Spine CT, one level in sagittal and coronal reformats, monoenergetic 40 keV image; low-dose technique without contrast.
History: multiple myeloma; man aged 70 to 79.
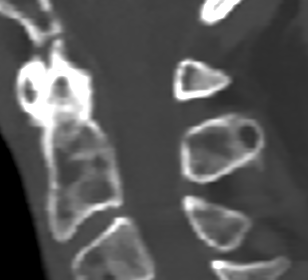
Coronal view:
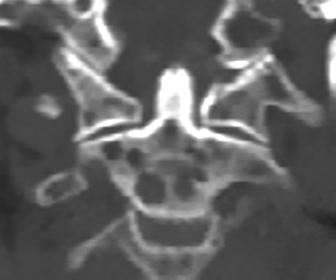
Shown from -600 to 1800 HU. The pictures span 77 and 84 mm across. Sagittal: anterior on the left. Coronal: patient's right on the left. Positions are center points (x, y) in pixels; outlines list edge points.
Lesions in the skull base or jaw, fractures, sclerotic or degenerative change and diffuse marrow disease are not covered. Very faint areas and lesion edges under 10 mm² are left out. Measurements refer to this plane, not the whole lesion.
Cervical spine.
The pictures are centered on C2. Neighbors in view: C1, C3 and C4.
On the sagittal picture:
10 x 7 mm osteolytic lesion, in 3 parts (size of the first), center (69, 168), center (95, 190) and center (62, 204).
5 x 4 mm osteolytic lesion, at center (93, 257).
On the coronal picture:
- 15 x 7 mm osteolytic lesion, in 3 parts (size of the first), outline (133, 148) (145, 157) (146, 171) (164, 183) (164, 199) (160, 202) (144, 202) (139, 197) (135, 187) (140, 173) (126, 158), outline (187, 146) (207, 154) (207, 162) (198, 166) (207, 179) (193, 180) (195, 194) (184, 200) (174, 192) (173, 187) (178, 168) (195, 164) (185, 150) and center (112, 150).